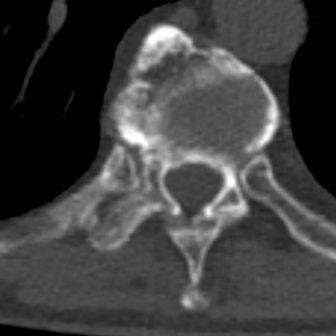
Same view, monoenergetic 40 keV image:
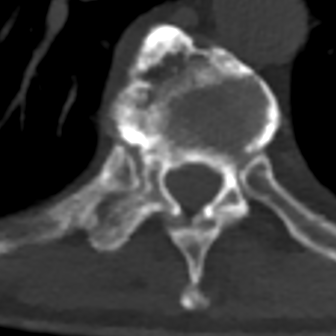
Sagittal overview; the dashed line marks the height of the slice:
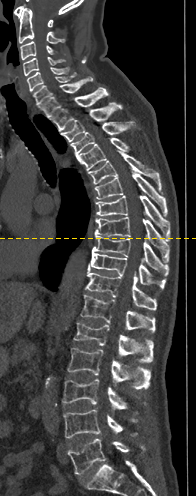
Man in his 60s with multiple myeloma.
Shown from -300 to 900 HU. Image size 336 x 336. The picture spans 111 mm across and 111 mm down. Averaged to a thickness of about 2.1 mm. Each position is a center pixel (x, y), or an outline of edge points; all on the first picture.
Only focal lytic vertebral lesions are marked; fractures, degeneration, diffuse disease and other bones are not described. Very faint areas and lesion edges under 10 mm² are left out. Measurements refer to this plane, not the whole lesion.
First image: axial CT of the spine, zoomed in, monoenergetic 80 keV image; unenhanced low-dose dual-energy scan.
Levels in the slice: T7, T8 and T9.
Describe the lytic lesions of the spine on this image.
Osteolytic lesion, 28 by 10 mm, outline (178, 52) (187, 57) (202, 55) (206, 59) (206, 64) (187, 66) (185, 76) (180, 82) (163, 81) (156, 91) (155, 98) (147, 106) (137, 107) (136, 103) (143, 102) (148, 96) (148, 91) (154, 87) (149, 81) (143, 80) (139, 74) (158, 66) (166, 55) (174, 55).